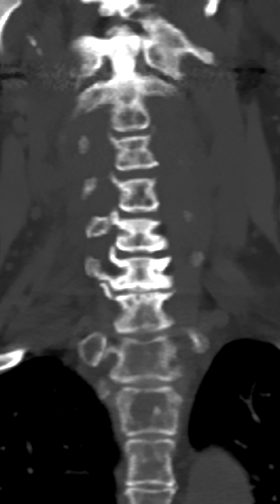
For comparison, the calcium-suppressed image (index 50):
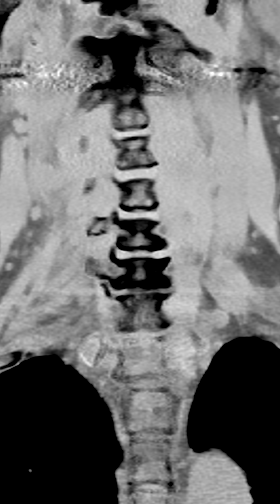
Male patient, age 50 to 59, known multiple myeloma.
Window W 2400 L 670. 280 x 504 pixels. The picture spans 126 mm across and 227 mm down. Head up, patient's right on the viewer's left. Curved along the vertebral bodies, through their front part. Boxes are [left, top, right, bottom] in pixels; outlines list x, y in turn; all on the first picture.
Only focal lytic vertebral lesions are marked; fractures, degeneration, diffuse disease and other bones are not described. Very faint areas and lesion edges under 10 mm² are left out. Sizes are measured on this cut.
Top picture: spine CT, coronal reformat, virtual monoenergetic reconstruction at 40 keV; non-contrast, dual-layer spectral CT.
Levels shown: C1 to T4.
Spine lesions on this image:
12 x 9 mm osteolytic lesion, at [129, 183, 151, 206]. Osteolytic lesion, 6 x 3 mm, at [134, 233, 142, 244]. Osteolytic lesion, 5 x 4 mm, at [135, 268, 143, 279]. 10 x 8 mm osteolytic lesion, at [134, 307, 156, 325]. Osteolytic lesion, 19 x 13 mm, at [127, 343, 160, 374]. Osteolytic lesion, 21 x 16 mm, at [129, 391, 172, 426]. 16 x 11 mm osteolytic lesion, outline [145, 446, 150, 446, 152, 448, 151, 454, 157, 461, 162, 463, 162, 466, 156, 471, 155, 477, 136, 479, 134, 477, 138, 473, 140, 467, 148, 461, 144, 452]. Partly visible osteolytic lesion, at [141, 492, 168, 503].
In all, eight osteolytic lesions on this image.